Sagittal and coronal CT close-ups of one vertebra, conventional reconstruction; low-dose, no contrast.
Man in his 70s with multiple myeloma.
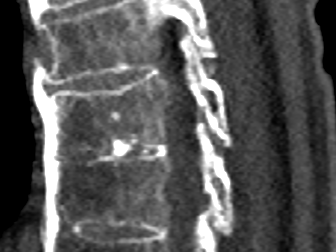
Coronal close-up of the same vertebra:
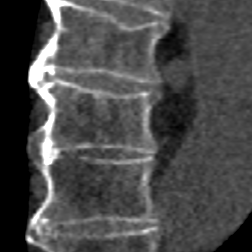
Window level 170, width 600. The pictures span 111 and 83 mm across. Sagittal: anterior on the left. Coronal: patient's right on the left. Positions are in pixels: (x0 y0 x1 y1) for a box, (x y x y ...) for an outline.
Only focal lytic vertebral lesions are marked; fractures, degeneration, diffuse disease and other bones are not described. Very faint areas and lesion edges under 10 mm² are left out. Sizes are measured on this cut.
Thoracic spine.
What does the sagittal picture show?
Focal lytic lesion, 13 x 6 mm, outline (68 23 72 25 78 36 78 47 83 49 83 58 73 57 73 50 61 39 61 26). Focal lytic lesion, 16 x 10 mm, outline (81 99 89 102 90 120 98 139 96 144 89 144 86 141 77 142 71 139 64 130 64 122 68 119 70 111). Partly visible focal lytic lesion, outline (71 163 82 163 87 167 106 163 116 179 107 190 110 205 100 213 89 211 72 222 75 238 101 247 124 247 125 251 58 251 58 239 63 234 61 221 69 219 68 215 61 214 66 209 58 203 64 175 61 168).
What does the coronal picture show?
5 x 3 mm focal lytic lesion, at (105 36 115 49). 27 x 14 mm focal lytic lesion, outline (87 99 94 99 95 113 107 119 110 117 109 101 112 100 118 107 118 117 122 122 138 123 138 125 126 125 121 135 112 129 97 130 94 141 78 141 61 134 59 118 67 116 75 119 80 125 88 121 82 113 78 113 79 104). 24 x 16 mm focal lytic lesion, seen as 2 separate areas, of which the first was measured, outline (73 160 101 166 101 172 112 178 105 212 95 208 85 216 75 205 69 204 69 198 64 192 54 189 51 166 55 161) and outline (85 239 107 241 105 251 72 251 70 242 73 244). Focal lytic lesion, partly visible, at (128 238 148 251).
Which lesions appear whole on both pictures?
The lesion at (60 23 84 58) (sagittal) is the one at (105 36 115 49) (coronal).
Sagittal (64 99 98 144) matches coronal (58 99 138 141).